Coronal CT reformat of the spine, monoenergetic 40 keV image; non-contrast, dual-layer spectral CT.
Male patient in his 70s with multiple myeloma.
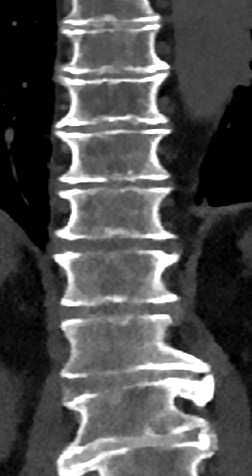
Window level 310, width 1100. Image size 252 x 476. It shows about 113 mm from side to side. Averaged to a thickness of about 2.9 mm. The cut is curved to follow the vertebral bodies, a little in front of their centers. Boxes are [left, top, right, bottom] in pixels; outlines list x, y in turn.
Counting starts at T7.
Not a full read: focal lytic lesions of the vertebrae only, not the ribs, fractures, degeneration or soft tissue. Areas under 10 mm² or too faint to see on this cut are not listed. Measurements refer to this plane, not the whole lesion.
The image shows T7 to L3.
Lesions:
| Finding | Size | Location |
|---|---|---|
| lytic lesion | 12 mm | [133, 34, 147, 60] |
| lytic lesion | 11 mm | [85, 142, 109, 156] |